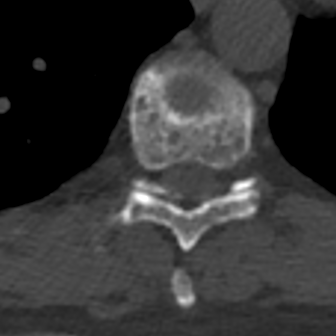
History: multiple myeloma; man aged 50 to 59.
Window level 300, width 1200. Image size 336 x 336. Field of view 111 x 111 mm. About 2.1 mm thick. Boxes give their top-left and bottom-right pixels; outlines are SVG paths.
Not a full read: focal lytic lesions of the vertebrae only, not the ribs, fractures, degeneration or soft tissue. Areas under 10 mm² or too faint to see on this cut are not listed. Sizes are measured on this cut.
Spine CT, axial close-up, monoenergetic 80 keV image; non-contrast, dual-layer spectral CT.
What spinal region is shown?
Region: thoracic spine.
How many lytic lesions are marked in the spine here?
Two focal lytic lesions.
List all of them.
Focal lytic lesion, 5 mm, at x1=168 y1=131 x2=179 y2=144.
Focal lytic lesion, 15 mm, outline M216 137L220 138L222 145L231 148L236 138L240 137L244 146L238 149L233 148L228 156H217L207 161L202 157L201 152L211 151L217 145Z.